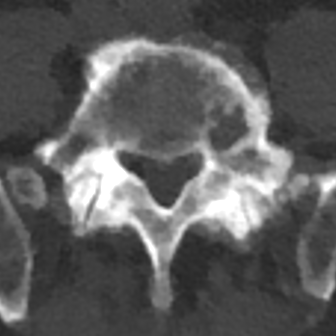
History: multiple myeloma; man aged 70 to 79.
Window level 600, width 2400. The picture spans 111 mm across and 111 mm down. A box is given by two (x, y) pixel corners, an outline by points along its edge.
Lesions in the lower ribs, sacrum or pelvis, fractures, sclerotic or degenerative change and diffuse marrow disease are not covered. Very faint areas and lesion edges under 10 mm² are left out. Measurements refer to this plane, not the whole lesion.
Transverse CT image centered on the spine, virtual monoenergetic reconstruction at 40 keV; low-dose, no contrast.
Lumbar spine.
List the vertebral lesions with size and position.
0.5 x 0.4 cm osteolytic lesion, at (72, 136)-(85, 149). 0.7 x 0.5 cm osteolytic lesion, at (132, 65)-(148, 84). Osteolytic lesion, 1.6 x 1.2 cm, at (208, 106)-(246, 149).
Summary: three osteolytic lesions. Largest: 1.6 x 1.2 cm.